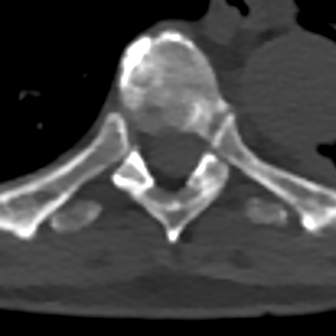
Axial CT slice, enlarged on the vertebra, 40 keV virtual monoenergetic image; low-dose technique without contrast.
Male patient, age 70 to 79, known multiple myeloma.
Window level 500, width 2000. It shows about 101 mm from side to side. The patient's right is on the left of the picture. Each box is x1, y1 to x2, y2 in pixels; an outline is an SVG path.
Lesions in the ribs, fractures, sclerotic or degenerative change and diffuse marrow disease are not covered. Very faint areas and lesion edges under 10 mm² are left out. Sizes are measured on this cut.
Region: thoracic spine.
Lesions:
No focal lytic lesion is marked on this image.